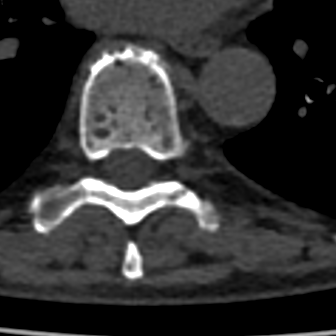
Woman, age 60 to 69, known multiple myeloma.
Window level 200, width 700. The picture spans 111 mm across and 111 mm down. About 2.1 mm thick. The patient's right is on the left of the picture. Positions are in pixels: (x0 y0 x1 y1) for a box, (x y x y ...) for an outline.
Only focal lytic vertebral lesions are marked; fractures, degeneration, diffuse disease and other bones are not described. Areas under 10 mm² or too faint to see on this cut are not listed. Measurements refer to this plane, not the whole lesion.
Transverse CT image centered on the spine, conventional image; non-contrast, dual-layer spectral CT.
The slice lies in the thoracic spine.
Lesions:
| Finding | Size | Location |
|---|---|---|
| focal osteolytic lesion | 4 mm | (94 111 105 121) |
| focal osteolytic lesion | 5 mm | (94 128 107 138) |
| focal osteolytic lesion | 5 mm | (97 83 107 95) |